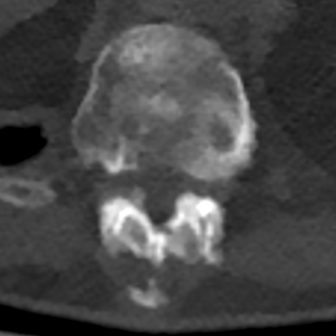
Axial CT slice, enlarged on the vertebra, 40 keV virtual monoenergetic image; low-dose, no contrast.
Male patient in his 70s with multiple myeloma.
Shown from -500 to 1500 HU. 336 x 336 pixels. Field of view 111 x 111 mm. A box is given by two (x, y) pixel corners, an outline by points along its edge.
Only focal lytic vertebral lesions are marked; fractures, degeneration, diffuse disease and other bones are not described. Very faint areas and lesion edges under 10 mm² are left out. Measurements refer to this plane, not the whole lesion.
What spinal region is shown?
Region: thoracic and lumbar spine.
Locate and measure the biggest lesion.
Focal lytic lesion, 20 by 8 mm, seen as 2 separate areas, of which the first was measured, outline (109, 60) (118, 67) (123, 77) (119, 83) (113, 84) (106, 95) (109, 99) (106, 110) (109, 117) (107, 120) (97, 115) (95, 108) (104, 91) (104, 79) (99, 69) and (81, 119)-(97, 139).
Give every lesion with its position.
- Focal lytic lesion, 20 by 8 mm, seen as 2 separate areas, of which the first was measured, outline (109, 60) (118, 67) (123, 77) (119, 83) (113, 84) (106, 95) (109, 99) (106, 110) (109, 117) (107, 120) (97, 115) (95, 108) (104, 91) (104, 79) (99, 69) and (81, 119)-(97, 139).
- Focal lytic lesion, 9 by 6 mm, outline (130, 113) (136, 121) (134, 139) (123, 136) (119, 131) (123, 119).